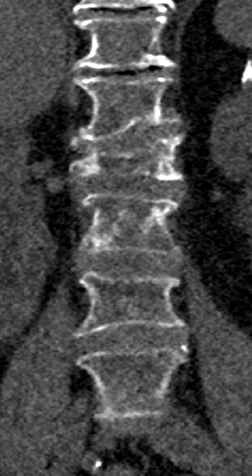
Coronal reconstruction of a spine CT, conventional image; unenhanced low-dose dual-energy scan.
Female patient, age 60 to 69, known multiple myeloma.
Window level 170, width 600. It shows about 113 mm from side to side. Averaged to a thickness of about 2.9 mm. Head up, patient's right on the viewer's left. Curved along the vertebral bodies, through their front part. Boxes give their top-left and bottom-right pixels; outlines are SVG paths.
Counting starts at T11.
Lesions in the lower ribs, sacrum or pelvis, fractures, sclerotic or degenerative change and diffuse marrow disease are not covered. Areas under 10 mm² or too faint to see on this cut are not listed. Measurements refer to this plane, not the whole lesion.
The image shows T11 to L5.
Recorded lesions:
12 mm focal osteolytic lesion, at x1=98 y1=108 x2=120 y2=133; attenuation near 40 HU.
11 mm focal osteolytic lesion, at x1=94 y1=198 x2=115 y2=217; attenuation near 30 HU.
9 mm focal osteolytic lesion, at x1=135 y1=204 x2=150 y2=218.